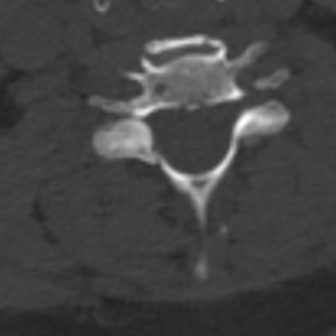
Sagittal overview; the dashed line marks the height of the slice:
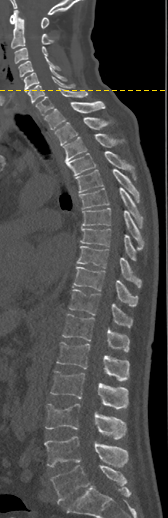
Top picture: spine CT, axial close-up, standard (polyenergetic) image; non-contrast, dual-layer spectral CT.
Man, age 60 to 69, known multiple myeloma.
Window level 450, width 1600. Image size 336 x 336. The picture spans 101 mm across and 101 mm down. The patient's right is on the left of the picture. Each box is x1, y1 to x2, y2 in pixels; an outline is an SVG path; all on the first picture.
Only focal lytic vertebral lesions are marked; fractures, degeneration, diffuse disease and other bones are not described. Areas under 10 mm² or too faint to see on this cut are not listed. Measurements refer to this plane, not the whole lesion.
The slice cuts parts of C5, C6 and C7.
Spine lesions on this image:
No focal lytic lesion is marked on this image.